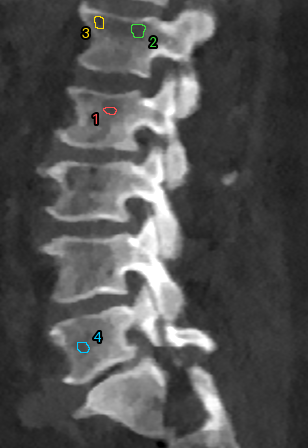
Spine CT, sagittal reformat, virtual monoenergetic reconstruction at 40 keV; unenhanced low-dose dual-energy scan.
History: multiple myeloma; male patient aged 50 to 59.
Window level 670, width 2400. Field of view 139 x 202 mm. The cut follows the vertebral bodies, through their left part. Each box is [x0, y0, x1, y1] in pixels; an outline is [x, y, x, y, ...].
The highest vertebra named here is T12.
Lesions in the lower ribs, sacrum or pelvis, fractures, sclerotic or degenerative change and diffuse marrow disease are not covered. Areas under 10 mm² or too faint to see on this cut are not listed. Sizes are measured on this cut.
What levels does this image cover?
Levels shown: T12 to L5.
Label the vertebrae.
T12: [146, 0, 214, 38]; L1: [78, 3, 199, 117]; L2: [56, 74, 233, 188]; L3: [37, 147, 179, 257]; L4: [41, 216, 183, 320]; L5: [50, 287, 212, 383]
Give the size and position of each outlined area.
1. 5 x 2 mm focal osteolytic lesion, at [104, 108, 115, 113].
2. 6 x 5 mm focal osteolytic lesion, at [132, 25, 144, 36].
3. 6 x 3 mm focal osteolytic lesion, at [95, 17, 102, 27].
4. 5 x 4 mm focal osteolytic lesion, at [78, 343, 88, 351].